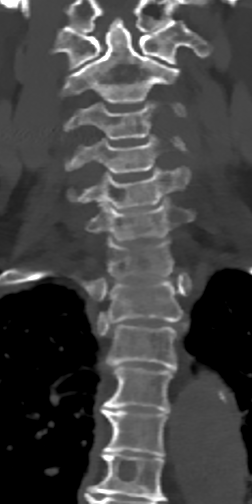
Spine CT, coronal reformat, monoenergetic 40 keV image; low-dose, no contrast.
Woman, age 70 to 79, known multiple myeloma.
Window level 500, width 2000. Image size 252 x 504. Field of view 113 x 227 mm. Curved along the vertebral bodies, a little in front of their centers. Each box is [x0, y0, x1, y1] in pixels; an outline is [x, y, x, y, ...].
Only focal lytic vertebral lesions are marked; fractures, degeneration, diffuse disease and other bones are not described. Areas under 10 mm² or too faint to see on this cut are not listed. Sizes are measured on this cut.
Vertebrae in view: C1 to T6.
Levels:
C1: [54, 20, 212, 68]
C2: [63, 20, 178, 102]
C3: [63, 102, 184, 139]
C4: [65, 137, 182, 173]
C5: [69, 168, 189, 209]
C6: [84, 198, 195, 241]
C7: [107, 239, 173, 278]
T1: [108, 281, 182, 322]
T2: [106, 325, 176, 368]
T3: [104, 367, 171, 411]
T4: [102, 411, 165, 455]
T5: [89, 454, 165, 501]
T6: [87, 495, 152, 503]
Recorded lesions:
22 x 9 mm lytic lesion, at [100, 64, 148, 83]. 7 x 3 mm lytic lesion, at [106, 117, 120, 123]. 9 x 6 mm lytic lesion, at [108, 185, 124, 200]. 7 x 5 mm lytic lesion, at [151, 376, 161, 391]. 11 x 8 mm lytic lesion, seen as 2 separate areas, of which the first was measured, [119, 460, 136, 480] and [141, 468, 152, 485].
Summary: five lytic lesions. The largest measures 22 x 9 mm.